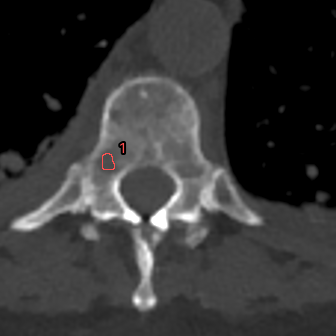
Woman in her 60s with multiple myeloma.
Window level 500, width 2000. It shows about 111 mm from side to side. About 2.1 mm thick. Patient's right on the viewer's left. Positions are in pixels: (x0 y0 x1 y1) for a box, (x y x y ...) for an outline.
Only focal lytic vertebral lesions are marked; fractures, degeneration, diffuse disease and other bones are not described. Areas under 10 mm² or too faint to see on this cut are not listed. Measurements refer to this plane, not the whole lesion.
Transverse CT image centered on the spine, 40 keV virtual monoenergetic image; non-contrast, dual-layer spectral CT.
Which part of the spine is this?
The slice lies in the thoracic spine.
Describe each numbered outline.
1. Focal osteolytic lesion, 5 x 3 mm, at (103 154 113 168).